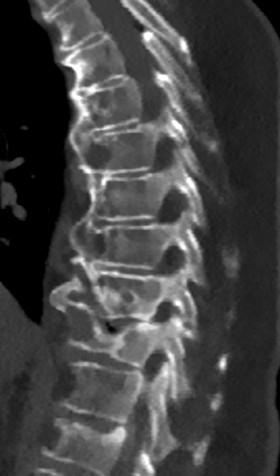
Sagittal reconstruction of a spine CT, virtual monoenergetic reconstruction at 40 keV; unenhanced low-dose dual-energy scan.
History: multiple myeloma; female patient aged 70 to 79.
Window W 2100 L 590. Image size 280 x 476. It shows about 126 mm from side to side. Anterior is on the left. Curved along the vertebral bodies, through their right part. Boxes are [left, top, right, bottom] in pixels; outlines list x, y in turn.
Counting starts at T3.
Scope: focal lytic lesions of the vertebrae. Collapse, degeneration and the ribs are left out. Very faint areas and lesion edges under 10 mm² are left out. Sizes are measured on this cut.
Vertebrae in view: T3 to L2.
Lesions:
Focal lytic lesion, 9 by 7 mm, at [91, 65, 109, 79]. 13 by 11 mm focal lytic lesion, outline [91, 144, 98, 144, 111, 151, 111, 155, 104, 164, 104, 167, 95, 168, 85, 161, 85, 154, 89, 151, 89, 146]. 6 by 4 mm focal lytic lesion, at [135, 182, 144, 192]. 11 by 6 mm focal lytic lesion, seen as 2 separate areas, of which the first was measured, [88, 234, 105, 253] and [77, 226, 86, 243].
In all, four focal lytic lesions on this image. The largest measures 13 by 11 mm.